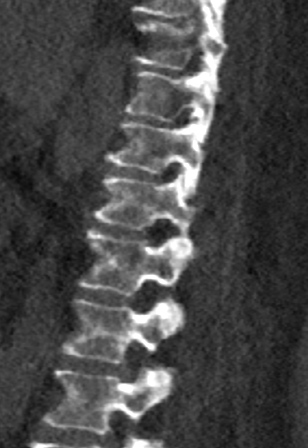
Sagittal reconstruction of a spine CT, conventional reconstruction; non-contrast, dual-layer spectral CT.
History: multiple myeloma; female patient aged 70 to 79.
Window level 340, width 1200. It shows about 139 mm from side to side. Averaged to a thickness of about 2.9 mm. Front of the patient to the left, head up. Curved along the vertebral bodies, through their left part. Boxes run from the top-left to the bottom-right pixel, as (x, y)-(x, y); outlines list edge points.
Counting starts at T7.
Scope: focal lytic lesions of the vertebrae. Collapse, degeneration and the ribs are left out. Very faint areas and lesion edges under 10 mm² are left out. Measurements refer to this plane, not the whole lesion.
The image shows T7 to L3.
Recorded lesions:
[{"label": "osteolytic lesion", "size": "13 by 8 mm", "location": "(164, 91)-(185, 116)"},
{"label": "osteolytic lesion", "size": "18 by 8 mm", "location": "(151, 140)-(190, 157)"},
{"label": "osteolytic lesion", "size": "9 by 7 mm", "location": "(123, 251)-(141, 270)"}]